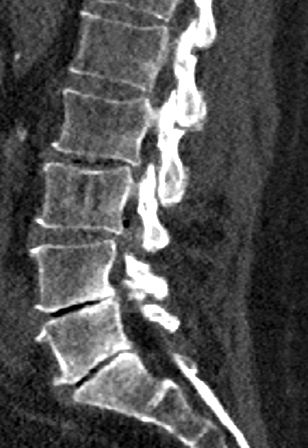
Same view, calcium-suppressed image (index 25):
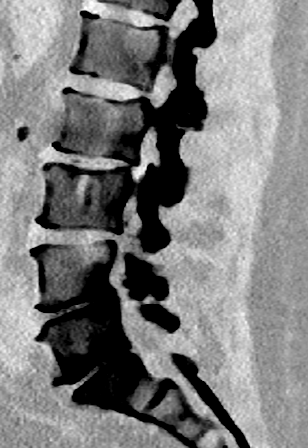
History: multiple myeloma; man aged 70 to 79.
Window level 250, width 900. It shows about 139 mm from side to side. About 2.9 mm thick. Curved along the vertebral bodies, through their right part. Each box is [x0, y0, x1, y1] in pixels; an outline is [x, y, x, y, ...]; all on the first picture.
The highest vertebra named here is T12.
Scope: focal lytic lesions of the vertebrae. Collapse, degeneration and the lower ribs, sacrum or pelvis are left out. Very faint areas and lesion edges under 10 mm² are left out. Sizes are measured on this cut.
Top picture: sagittal CT reformat of the spine, standard (polyenergetic) image; non-contrast, dual-layer spectral CT.
The image shows T12 to L5.
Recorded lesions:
[{"label": "lytic lesion", "size": "10 by 7 mm", "location": "[76, 175, 92, 197]"}]